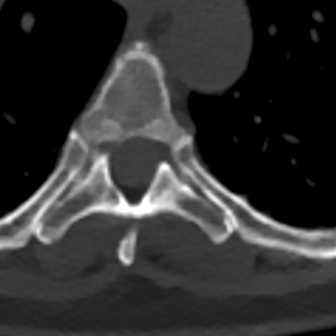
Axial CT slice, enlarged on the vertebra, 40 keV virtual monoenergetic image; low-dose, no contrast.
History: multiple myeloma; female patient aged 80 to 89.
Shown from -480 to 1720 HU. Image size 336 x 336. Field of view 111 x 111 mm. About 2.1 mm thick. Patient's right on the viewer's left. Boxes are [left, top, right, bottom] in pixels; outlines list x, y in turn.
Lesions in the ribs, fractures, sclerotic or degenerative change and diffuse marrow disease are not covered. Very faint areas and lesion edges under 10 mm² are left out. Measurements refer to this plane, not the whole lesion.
Thoracic spine.
The slice cuts parts of T5 and T6.
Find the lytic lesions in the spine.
No lytic lesion is recorded on this cut.